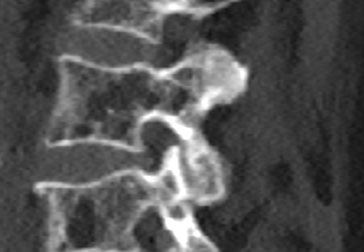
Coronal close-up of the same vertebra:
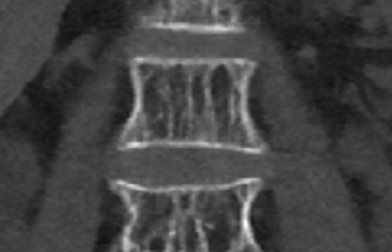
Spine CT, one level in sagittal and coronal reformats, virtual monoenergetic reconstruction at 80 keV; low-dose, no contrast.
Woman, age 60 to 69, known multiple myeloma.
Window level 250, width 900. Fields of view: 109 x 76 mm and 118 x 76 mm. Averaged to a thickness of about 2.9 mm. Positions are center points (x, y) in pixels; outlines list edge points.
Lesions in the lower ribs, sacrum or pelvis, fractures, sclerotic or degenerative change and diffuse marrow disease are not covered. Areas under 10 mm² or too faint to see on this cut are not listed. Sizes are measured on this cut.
Lumbar spine.
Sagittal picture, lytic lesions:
- 2.7 x 1.7 cm focal osteolytic lesion, outline (135, 73) (142, 75) (143, 86) (158, 98) (158, 102) (146, 108) (140, 100) (135, 99) (127, 114) (107, 109) (110, 117) (130, 122) (126, 138) (112, 137) (96, 119) (89, 123) (88, 134) (77, 135) (75, 128) (88, 112) (86, 104) (89, 94) (93, 90) (104, 89) (109, 82) (121, 80) (125, 74).
- 1.5 x 1.0 cm focal osteolytic lesion, in 2 parts (size of the first), center (86, 222) and center (122, 200).
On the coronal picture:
- 2.3 x 1.2 cm focal osteolytic lesion, in 4 parts (size of the first), outline (175, 65) (181, 67) (184, 86) (174, 91) (164, 76) (159, 79) (155, 91) (164, 102) (165, 109) (157, 113) (155, 118) (165, 122) (168, 132) (163, 137) (157, 137) (150, 126) (152, 120) (143, 109) (143, 86) (154, 70) (167, 70), outline (220, 64) (229, 72) (230, 89) (232, 92) (235, 91) (227, 95) (227, 114) (230, 122) (240, 128) (243, 134) (242, 142) (222, 141) (218, 138) (218, 116) (211, 94) (211, 73), center (198, 89) and center (178, 115).
- Partly shown focal osteolytic lesion, in 4 parts, center (219, 220), center (152, 217), center (191, 236) and center (157, 243).